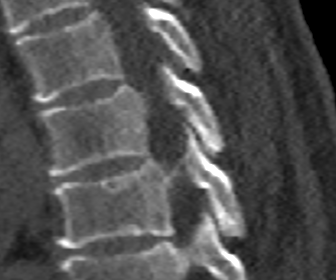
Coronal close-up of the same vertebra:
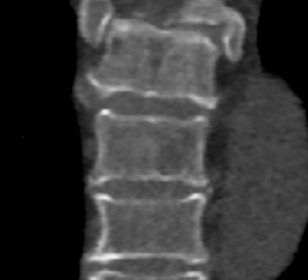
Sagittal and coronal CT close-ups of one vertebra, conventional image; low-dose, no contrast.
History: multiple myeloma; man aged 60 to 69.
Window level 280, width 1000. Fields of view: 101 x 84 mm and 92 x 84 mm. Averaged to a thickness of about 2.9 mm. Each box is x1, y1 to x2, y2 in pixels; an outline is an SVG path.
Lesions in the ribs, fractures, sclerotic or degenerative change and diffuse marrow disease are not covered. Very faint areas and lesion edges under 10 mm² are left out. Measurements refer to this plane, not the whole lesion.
Region: thoracic spine.
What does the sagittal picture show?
- Lytic lesion, 14 mm, at x1=67 y1=113 x2=103 y2=157.
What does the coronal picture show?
Lytic lesion, 16 mm, at x1=156 y1=129 x2=199 y2=174.
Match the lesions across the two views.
Sagittal x1=67 y1=113 x2=103 y2=157 matches coronal x1=156 y1=129 x2=199 y2=174; AP 11 mm, transverse 13 mm, craniocaudal 14 mm.